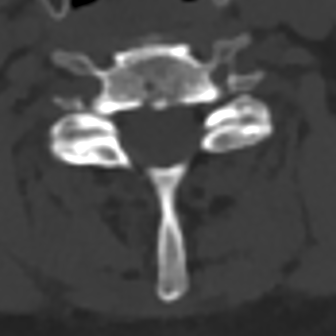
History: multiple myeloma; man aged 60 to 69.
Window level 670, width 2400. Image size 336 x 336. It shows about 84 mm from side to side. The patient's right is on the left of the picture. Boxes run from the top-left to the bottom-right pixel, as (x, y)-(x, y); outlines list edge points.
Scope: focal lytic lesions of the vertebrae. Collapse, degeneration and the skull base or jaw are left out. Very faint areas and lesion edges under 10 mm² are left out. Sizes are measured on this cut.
Transverse CT image centered on the spine, virtual monoenergetic reconstruction at 40 keV; low-dose, no contrast.
Region: cervical spine.
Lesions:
No lytic lesion was outlined on this cut.